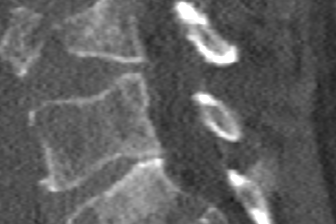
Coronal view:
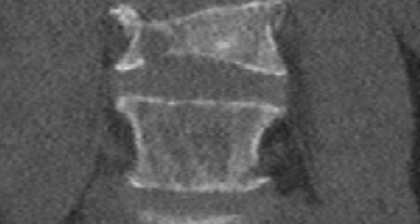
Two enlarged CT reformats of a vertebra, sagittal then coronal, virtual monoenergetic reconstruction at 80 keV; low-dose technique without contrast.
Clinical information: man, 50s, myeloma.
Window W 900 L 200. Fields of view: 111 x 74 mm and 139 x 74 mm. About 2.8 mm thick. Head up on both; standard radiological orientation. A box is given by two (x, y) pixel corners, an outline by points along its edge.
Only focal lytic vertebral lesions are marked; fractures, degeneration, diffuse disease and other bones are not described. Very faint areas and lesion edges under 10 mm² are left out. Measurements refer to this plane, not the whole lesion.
The pictures show the lumbar spine.
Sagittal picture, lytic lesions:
- Focal osteolytic lesion, 17 by 10 mm, at (26, 19)-(76, 49).
- Focal osteolytic lesion, partly visible, seen as 2 separate areas, outline (115, 0) (137, 0) (137, 16) (126, 18) (128, 27) (125, 34) (119, 28) (119, 15) (108, 10) and (124, 40)-(135, 56).
- Focal osteolytic lesion, 6 by 3 mm, at (49, 106)-(58, 120).
- Focal osteolytic lesion, 6 by 4 mm, at (66, 143)-(79, 159).
- Focal osteolytic lesion, 15 by 6 mm, outline (119, 92) (121, 104) (130, 111) (122, 136) (116, 128) (119, 117) (114, 111) (110, 112) (113, 102) (111, 95).
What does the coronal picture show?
- Focal osteolytic lesion, 16 by 11 mm, at (141, 25)-(184, 60).
- Focal osteolytic lesion, 6 by 3 mm, at (138, 102)-(148, 119).
- Focal osteolytic lesion, 6 by 4 mm, at (171, 149)-(184, 165).
- Focal osteolytic lesion, 5 by 3 mm, at (244, 168)-(257, 179).
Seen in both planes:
The lesion at (26, 19)-(76, 49) (sagittal) is the one at (141, 25)-(184, 60) (coronal): 17 mm front to back, 14 mm side to side, 12 mm tall.
The lesion at (66, 143)-(79, 159) (sagittal) is the one at (171, 149)-(184, 165) (coronal): 4 mm front to back, 4 mm side to side, 5 mm tall.